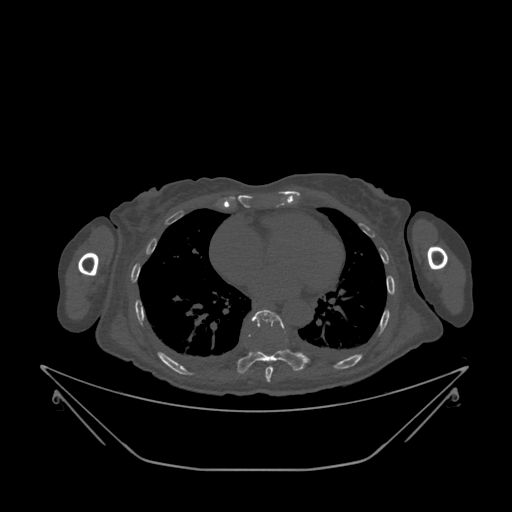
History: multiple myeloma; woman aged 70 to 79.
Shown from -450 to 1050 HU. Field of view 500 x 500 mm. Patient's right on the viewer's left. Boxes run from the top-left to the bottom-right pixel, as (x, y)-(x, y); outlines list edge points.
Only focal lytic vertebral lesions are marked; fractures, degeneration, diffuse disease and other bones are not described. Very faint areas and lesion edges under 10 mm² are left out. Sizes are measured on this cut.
Transverse CT image of the body, conventional image; low-dose technique without contrast.
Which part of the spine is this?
The slice lies in the thoracic spine.
The vertebra's cross-section is at (237, 310)-(305, 372).
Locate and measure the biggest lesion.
Osteolytic lesion, 43 x 35 mm, seen as 2 separate areas, of which the first was measured, outline (260, 316) (266, 323) (270, 322) (271, 327) (275, 321) (279, 322) (279, 325) (283, 329) (287, 348) (276, 349) (272, 344) (268, 343) (264, 346) (262, 351) (252, 350) (251, 326) (252, 322) (255, 321) (258, 327) (261, 325) and (264, 316)-(269, 318).